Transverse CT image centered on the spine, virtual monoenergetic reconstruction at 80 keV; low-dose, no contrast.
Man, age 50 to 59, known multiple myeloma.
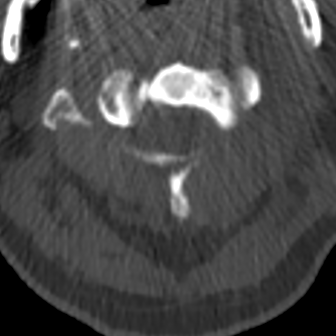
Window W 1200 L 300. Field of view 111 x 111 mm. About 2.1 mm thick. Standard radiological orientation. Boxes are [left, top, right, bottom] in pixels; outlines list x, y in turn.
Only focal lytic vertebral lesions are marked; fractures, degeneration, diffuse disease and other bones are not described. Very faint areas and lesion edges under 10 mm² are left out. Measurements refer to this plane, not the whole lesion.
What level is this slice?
The slice cuts parts of C1 and C2.
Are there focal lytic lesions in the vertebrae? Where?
No focal lytic lesion is marked on this image.